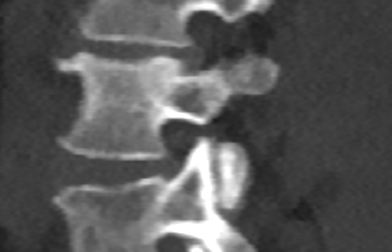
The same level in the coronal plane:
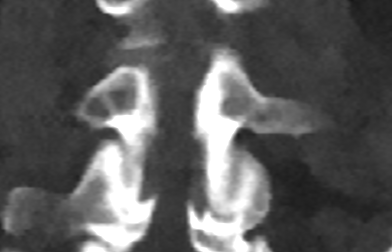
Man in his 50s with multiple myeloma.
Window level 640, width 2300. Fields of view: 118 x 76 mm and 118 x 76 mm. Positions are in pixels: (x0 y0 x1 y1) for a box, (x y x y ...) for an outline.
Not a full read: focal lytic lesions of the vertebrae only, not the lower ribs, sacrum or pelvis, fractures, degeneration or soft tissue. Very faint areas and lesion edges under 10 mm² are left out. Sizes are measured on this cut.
Sagittal and coronal CT close-ups of one vertebra, 40 keV virtual monoenergetic image; low-dose technique without contrast.
The pictures show the lumbar spine.
Centered on L4. Neighbors in view: L3 and L5.
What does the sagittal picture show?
- 9 x 6 mm focal osteolytic lesion, outline (193 91 198 92 193 105 204 111 186 110 177 103 183 95).
- 5 x 3 mm focal osteolytic lesion, at (85 228 94 244).
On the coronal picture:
7 x 5 mm focal osteolytic lesion, in 2 parts (size of the first), (87 98 108 116) and (110 90 125 106).